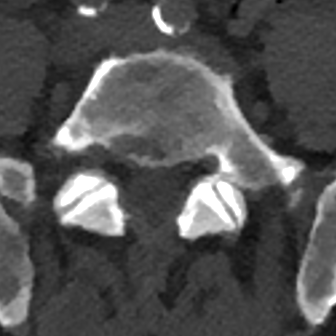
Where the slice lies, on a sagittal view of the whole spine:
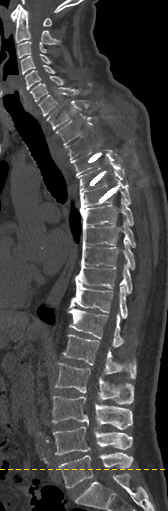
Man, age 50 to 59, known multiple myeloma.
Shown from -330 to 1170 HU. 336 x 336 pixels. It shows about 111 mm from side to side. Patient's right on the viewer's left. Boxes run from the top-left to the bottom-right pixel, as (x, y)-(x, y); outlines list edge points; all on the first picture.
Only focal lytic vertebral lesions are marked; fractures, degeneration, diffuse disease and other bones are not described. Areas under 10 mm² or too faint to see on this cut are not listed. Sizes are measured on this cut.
Top picture: axial CT slice, enlarged on the vertebra, monoenergetic 40 keV image; non-contrast, dual-layer spectral CT.
This is L5.
Vertebra: (54, 51)-(301, 238).
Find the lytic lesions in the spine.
[{"label": "focal osteolytic lesion", "size": "12 mm", "location": "(110, 134)-(143, 159)"},
{"label": "focal osteolytic lesion", "size": "14 mm", "location": "(121, 62)-(159, 85)"}]